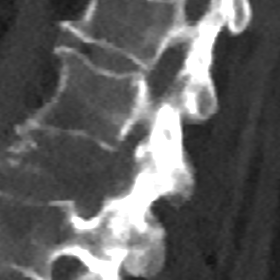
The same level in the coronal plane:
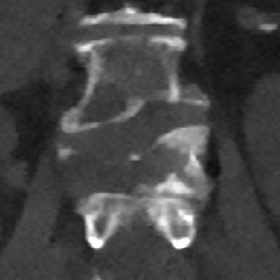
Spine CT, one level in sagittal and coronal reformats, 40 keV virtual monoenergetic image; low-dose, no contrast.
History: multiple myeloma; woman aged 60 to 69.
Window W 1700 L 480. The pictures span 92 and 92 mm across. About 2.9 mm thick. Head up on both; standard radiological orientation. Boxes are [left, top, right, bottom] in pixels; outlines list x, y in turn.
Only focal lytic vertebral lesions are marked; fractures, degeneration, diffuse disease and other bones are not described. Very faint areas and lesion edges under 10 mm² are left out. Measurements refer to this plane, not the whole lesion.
Thoracic and lumbar spine.
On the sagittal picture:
[{"label": "osteolytic lesion", "size": "12 mm", "location": "[47, 94, 79, 128]"},
{"label": "osteolytic lesion", "size": "partly visible", "location": "outline [0, 198, 18, 201, 23, 206, 57, 207, 62, 213, 65, 237, 59, 243, 50, 243, 36, 230, 31, 231, 27, 235, 27, 264, 18, 264, 14, 261, 14, 256, 22, 250, 25, 241, 23, 239, 17, 243, 2, 230]"}]
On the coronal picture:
[{"label": "osteolytic lesion", "size": "15 mm", "location": "[85, 84, 125, 121]"}]
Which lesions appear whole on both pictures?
The lesion at [47, 94, 79, 128] (sagittal) is the one at [85, 84, 125, 121] (coronal): 11 mm front to back, 13 mm side to side, 12 mm tall.